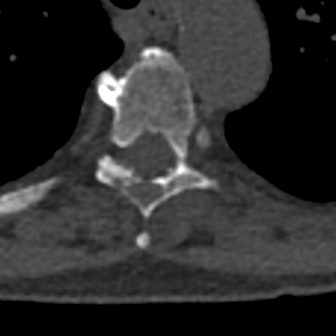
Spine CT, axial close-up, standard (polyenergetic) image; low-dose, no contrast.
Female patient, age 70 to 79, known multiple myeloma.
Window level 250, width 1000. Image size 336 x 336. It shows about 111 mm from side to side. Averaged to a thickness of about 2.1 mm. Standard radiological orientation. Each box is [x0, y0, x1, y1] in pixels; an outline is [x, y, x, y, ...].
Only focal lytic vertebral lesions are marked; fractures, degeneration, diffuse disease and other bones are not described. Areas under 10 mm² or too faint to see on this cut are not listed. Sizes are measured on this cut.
Region: thoracic spine.
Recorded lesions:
| Label | Size on this cut | Position |
|---|---|---|
| osteolytic lesion | 11 mm | outline [132, 183, 149, 183, 158, 186, 160, 194, 145, 206, 129, 191, 128, 187] |
| osteolytic lesion | 6 mm | [158, 68, 168, 83] |